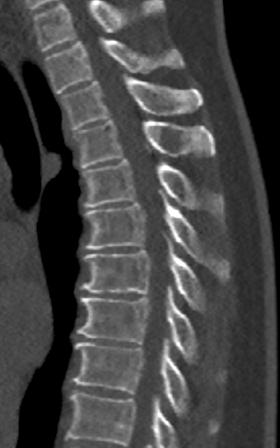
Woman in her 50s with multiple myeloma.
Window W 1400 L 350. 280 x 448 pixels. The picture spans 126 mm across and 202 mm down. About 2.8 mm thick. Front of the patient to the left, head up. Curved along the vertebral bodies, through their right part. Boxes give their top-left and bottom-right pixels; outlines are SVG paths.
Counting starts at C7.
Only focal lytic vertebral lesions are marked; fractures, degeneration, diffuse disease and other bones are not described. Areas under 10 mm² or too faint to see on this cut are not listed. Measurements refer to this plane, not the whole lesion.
Spine CT, sagittal reformat, conventional image; non-contrast, dual-layer spectral CT.
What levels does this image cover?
Vertebrae in view: C7 to T10.
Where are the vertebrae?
C7: x1=25 y1=0 x2=56 y2=8
T1: x1=33 y1=0 x2=163 y2=50
T2: x1=44 y1=40 x2=183 y2=93
T3: x1=62 y1=79 x2=202 y2=129
T4: x1=74 y1=121 x2=214 y2=167
T5: x1=84 y1=160 x2=222 y2=215
T6: x1=86 y1=195 x2=229 y2=278
T7: x1=83 y1=240 x2=200 y2=308
T8: x1=78 y1=288 x2=196 y2=361
T9: x1=74 y1=342 x2=186 y2=412
T10: x1=66 y1=393 x2=175 y2=447
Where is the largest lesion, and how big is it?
Focal osteolytic lesion, 1.2 x 0.8 cm, at x1=162 y1=129 x2=180 y2=151.
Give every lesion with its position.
- Focal osteolytic lesion, 1.2 x 0.8 cm, at x1=162 y1=129 x2=180 y2=151.
- Focal osteolytic lesion, 0.4 x 0.3 cm, at x1=107 y1=278 x2=114 y2=285.